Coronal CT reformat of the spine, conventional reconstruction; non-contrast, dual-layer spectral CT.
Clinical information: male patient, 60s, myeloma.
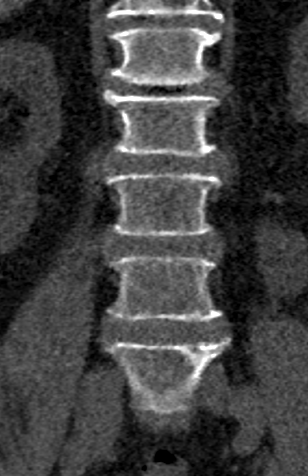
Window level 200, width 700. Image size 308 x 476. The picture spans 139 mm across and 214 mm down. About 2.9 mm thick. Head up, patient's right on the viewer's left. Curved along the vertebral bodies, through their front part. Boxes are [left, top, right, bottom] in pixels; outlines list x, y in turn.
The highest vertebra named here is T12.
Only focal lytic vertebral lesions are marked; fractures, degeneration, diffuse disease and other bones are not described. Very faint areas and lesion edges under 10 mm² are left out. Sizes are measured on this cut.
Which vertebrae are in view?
Vertebrae in view: T12 to L5.
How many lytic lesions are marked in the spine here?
One focal lytic lesion.
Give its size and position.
- Partly shown focal lytic lesion, at [162, 0, 186, 5].